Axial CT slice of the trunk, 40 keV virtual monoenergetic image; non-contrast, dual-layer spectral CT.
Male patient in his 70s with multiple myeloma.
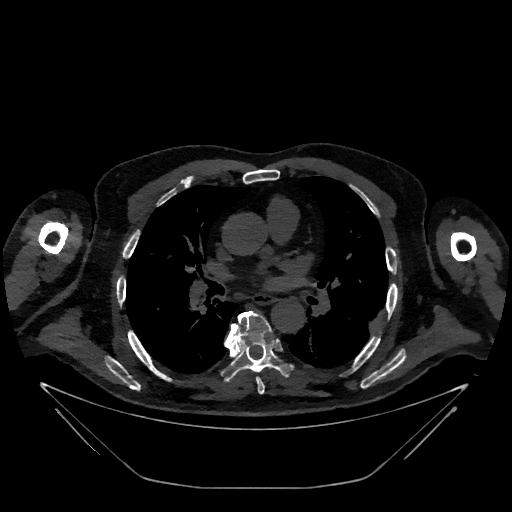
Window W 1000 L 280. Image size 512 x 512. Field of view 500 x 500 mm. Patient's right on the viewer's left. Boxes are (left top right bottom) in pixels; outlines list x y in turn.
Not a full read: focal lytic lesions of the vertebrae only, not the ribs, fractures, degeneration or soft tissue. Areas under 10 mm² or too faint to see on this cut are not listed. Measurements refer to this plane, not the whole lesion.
The slice lies in the thoracic spine.
The slice cuts parts of T6 and T7.
The vertebra's cross-section is at (221 311 291 380).
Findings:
[{"label": "focal osteolytic lesion", "size": "16 mm", "location": "(239 317 246 332)"},
{"label": "focal osteolytic lesion", "size": "13 mm", "location": "(241 336 251 345)"},
{"label": "focal osteolytic lesion", "size": "7 mm", "location": "(255 317 261 322)"},
{"label": "focal osteolytic lesion", "size": "12 mm", "location": "(263 332 271 343)"}]